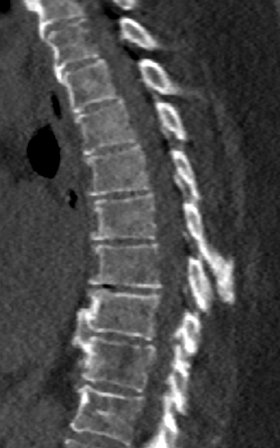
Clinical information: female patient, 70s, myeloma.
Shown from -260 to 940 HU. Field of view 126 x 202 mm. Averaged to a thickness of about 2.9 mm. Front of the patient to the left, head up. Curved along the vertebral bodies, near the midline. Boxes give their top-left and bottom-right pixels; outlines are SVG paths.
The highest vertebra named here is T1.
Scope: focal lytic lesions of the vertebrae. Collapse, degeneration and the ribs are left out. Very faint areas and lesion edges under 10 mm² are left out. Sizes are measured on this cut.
Sagittal reconstruction of a spine CT, conventional reconstruction; low-dose, no contrast.
Vertebrae in view: T1 to T11.
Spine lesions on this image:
| Label | Size on this cut | Position |
|---|---|---|
| osteolytic lesion | 6 by 5 mm | x1=85 y1=34 x2=95 y2=46 |
| osteolytic lesion | 6 by 5 mm | x1=75 y1=88 x2=86 y2=100 |
| osteolytic lesion | 7 by 4 mm | x1=90 y1=71 x2=101 y2=82 |
| osteolytic lesion | 8 by 6 mm | x1=83 y1=135 x2=97 y2=148 |
| osteolytic lesion | 6 by 4 mm | x1=135 y1=271 x2=145 y2=282 |
| osteolytic lesion | 5 by 3 mm | x1=140 y1=305 x2=147 y2=314 |
| osteolytic lesion | 16 by 11 mm | outline M125 345H129L132 348L133 360L125 367L124 372L126 377L108 374L107 373H114L118 370L119 360L111 352L118 347Z |
| osteolytic lesion | 5 by 3 mm | x1=100 y1=423 x2=110 y2=430 |